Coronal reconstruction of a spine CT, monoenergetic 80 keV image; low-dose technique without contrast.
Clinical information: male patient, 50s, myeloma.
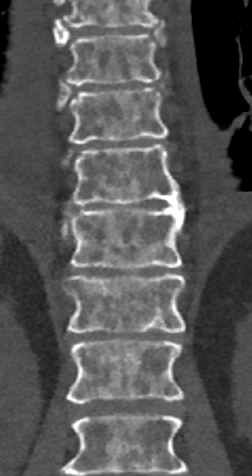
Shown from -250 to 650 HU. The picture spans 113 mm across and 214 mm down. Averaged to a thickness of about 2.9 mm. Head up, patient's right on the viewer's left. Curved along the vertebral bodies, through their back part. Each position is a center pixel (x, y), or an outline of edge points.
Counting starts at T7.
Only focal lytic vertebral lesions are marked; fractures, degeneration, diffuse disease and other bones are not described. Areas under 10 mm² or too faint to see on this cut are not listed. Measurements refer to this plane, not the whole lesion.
Levels shown: T7 to L2.
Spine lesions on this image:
[{"label": "lytic lesion", "size": "1.0 x 0.4 cm", "location": "center (95, 14)"},
{"label": "lytic lesion", "size": "partly visible", "location": "center (122, 5)"},
{"label": "lytic lesion", "size": "0.9 x 0.6 cm", "location": "seen as 3 separate areas, of which the first was measured, center (86, 51), center (104, 60) and center (146, 68)"},
{"label": "lytic lesion", "size": "1.0 x 0.5 cm", "location": "center (124, 68)"},
{"label": "lytic lesion", "size": "1.2 x 0.9 cm", "location": "seen as 4 separate areas, of which the first was measured, center (90, 128), center (111, 110), center (150, 127) and center (90, 112)"},
{"label": "lytic lesion", "size": "2.4 x 1.5 cm", "location": "seen as 3 separate areas, of which the first was measured, center (150, 172), outline (99, 152) (103, 152) (110, 157) (116, 157) (118, 163) (124, 167) (122, 170) (117, 168) (114, 170) (117, 175) (112, 184) (106, 182) (107, 176) (105, 174) (92, 178) (86, 175) (85, 172) (89, 167) (99, 170) (104, 163) (95, 158) and center (87, 189)"},
{"label": "lytic lesion", "size": "1.5 x 1.0 cm", "location": "seen as 4 separate areas, of which the first was measured, center (156, 227), center (92, 233), center (95, 255) and center (131, 253)"},
{"label": "lytic lesion", "size": "1.7 x 1.1 cm", "location": "seen as 2 separate areas, of which the first was measured, outline (69, 280) (78, 280) (80, 282) (79, 286) (82, 294) (101, 295) (93, 300) (94, 306) (91, 311) (82, 310) (82, 305) (85, 302) (78, 298) (75, 290) (70, 289) (67, 286) and center (81, 321)"},
{"label": "lytic lesion", "size": "0.4 x 0.3 cm", "location": "center (126, 319)"},
{"label": "lytic lesion", "size": "1.3 x 0.8 cm", "location": "center (167, 291)"},
{"label": "lytic lesion", "size": "1.2 x 0.7 cm", "location": "seen as 2 separate areas, of which the first was measured, center (88, 361) and center (101, 379)"},
{"label": "lytic lesion", "size": "0.6 x 0.5 cm", "location": "center (143, 388)"},
{"label": "lytic lesion", "size": "1.5 x 1.2 cm", "location": "center (155, 361)"},
{"label": "lytic lesion", "size": "2.4 x 1.5 cm", "location": "seen as 2 separate areas, of which the first was measured, outline (158, 420) (165, 420) (170, 423) (170, 435) (162, 443) (166, 447) (166, 451) (170, 454) (170, 460) (178, 463) (178, 465) (172, 465) (170, 468) (161, 466) (155, 449) (152, 450) (153, 452) (148, 457) (144, 454) (143, 442) (141, 441) (143, 436) (139, 433) (139, 430) (148, 421) and center (91, 445)"}]